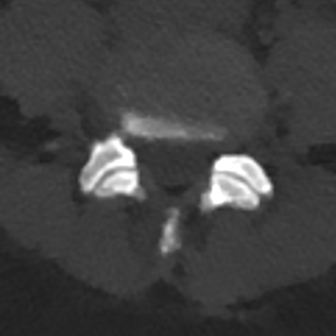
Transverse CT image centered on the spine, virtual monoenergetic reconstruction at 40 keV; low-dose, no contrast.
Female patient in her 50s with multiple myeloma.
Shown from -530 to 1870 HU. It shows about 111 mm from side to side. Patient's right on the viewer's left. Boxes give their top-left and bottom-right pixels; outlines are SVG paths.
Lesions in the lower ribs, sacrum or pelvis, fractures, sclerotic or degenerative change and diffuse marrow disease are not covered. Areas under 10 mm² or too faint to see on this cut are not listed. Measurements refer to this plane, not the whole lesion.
Lumbar spine.
Levels in the slice: L4 and L5.
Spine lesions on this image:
No lytic lesion was outlined on this cut.